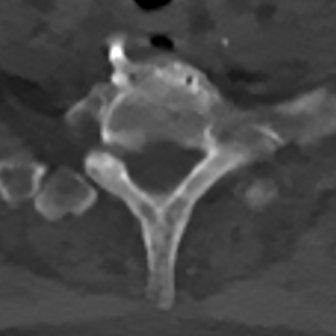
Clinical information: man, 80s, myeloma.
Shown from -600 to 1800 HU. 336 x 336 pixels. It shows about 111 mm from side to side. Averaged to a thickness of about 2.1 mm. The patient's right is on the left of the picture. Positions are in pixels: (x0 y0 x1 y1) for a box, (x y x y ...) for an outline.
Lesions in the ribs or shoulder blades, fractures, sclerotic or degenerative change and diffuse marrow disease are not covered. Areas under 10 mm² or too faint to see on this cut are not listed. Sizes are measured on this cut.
Axial CT slice, enlarged on the vertebra, virtual monoenergetic reconstruction at 40 keV; unenhanced low-dose dual-energy scan.
Region: cervical and thoracic spine.
The slice cuts parts of C7, T1 and T2.
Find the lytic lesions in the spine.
No lytic lesion was outlined on this cut.